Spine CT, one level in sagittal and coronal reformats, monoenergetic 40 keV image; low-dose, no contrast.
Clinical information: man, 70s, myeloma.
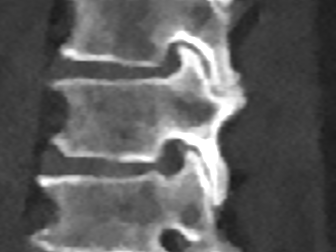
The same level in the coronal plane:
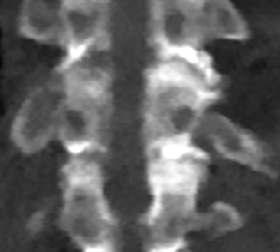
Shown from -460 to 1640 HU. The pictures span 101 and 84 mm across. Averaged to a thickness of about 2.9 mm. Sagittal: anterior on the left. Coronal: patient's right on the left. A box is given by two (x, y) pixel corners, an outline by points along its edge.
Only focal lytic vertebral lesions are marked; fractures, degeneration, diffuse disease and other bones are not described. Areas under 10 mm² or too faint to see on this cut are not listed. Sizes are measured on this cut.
Region: thoracic and lumbar spine.
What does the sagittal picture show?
6 x 5 mm focal lytic lesion, at (191, 5)-(209, 24).
9 x 5 mm focal lytic lesion, at (180, 103)-(209, 120).
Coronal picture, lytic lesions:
6 x 3 mm focal lytic lesion, at (71, 11)-(86, 26).
6 x 5 mm focal lytic lesion, at (165, 13)-(183, 33).
6 x 4 mm focal lytic lesion, at (67, 111)-(82, 128).
7 x 4 mm focal lytic lesion, at (172, 109)-(190, 128).
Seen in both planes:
Sagittal (191, 5)-(209, 24) matches coronal (165, 13)-(183, 33); AP 6 mm, transverse 6 mm, craniocaudal 6 mm.
Sagittal (180, 103)-(209, 120) matches coronal (172, 109)-(190, 128); AP 9 mm, transverse 6 mm, craniocaudal 6 mm.